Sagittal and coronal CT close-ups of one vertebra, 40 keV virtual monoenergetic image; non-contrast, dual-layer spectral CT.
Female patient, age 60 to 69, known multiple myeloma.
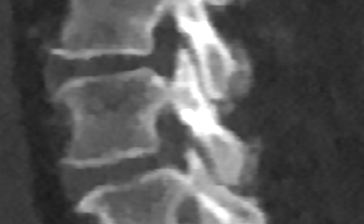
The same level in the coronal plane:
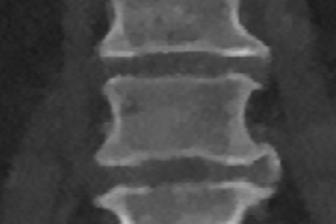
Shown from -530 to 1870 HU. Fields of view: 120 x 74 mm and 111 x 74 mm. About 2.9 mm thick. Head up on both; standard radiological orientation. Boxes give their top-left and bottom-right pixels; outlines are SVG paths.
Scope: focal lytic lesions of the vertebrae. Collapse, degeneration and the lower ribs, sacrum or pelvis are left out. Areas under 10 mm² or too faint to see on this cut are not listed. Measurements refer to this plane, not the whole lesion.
Region: lumbar spine.
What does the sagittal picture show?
| Finding | Size | Location |
|---|---|---|
| focal lytic lesion | 1.0 x 0.6 cm | outline M110 94L128 97L113 111L105 108L104 101L99 98Z |
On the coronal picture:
| Finding | Size | Location |
|---|---|---|
| focal lytic lesion | 0.7 x 0.5 cm | x1=123 y1=97 x2=139 y2=114 |
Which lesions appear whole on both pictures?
Sagittal x1=99 y1=94 x2=128 y2=111 matches coronal x1=123 y1=97 x2=139 y2=114; AP 10 mm, transverse 5 mm, craniocaudal 6 mm.